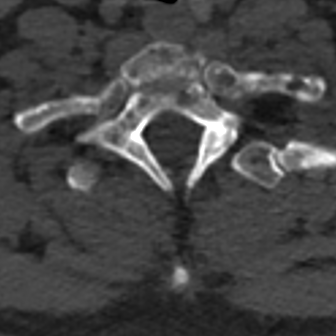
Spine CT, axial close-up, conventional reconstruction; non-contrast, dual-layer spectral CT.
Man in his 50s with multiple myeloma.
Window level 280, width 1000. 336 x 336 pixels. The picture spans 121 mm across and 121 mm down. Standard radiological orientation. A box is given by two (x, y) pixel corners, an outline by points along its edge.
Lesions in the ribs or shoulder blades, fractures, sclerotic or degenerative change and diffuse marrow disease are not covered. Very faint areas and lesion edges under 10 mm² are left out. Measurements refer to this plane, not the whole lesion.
Region: cervical and thoracic spine.
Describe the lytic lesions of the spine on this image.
| Label | Size on this cut | Position |
|---|---|---|
| focal lytic lesion | 6 x 4 mm | (158, 48)-(173, 62) |
| focal lytic lesion | 9 x 6 mm | (175, 90)-(198, 106) |